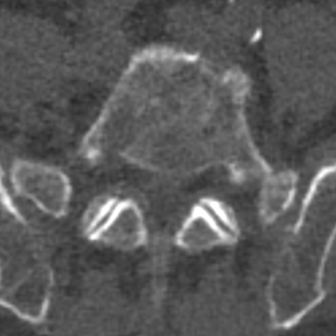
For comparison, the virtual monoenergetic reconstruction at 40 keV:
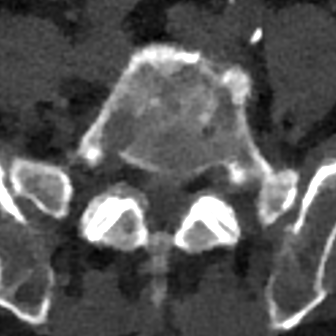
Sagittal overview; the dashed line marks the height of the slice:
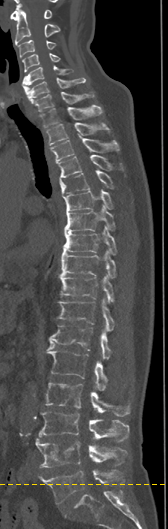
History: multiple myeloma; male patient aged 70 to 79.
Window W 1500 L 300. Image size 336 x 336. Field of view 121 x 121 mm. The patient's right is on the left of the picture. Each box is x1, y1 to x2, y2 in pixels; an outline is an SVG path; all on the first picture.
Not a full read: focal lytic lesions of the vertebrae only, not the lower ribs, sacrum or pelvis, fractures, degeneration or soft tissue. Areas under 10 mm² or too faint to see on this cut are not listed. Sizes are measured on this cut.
First image: axial CT slice, enlarged on the vertebra, conventional image; non-contrast, dual-layer spectral CT.
The slice passes through L5.
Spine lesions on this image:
[{"label": "lytic lesion", "size": "16 x 10 mm", "location": "x1=105 y1=112 x2=133 y2=152"},
{"label": "lytic lesion", "size": "14 x 7 mm", "location": "in 2 parts (size of the first), x1=213 y1=89 x2=234 y2=127 and x1=201 y1=126 x2=215 y2=138"}]